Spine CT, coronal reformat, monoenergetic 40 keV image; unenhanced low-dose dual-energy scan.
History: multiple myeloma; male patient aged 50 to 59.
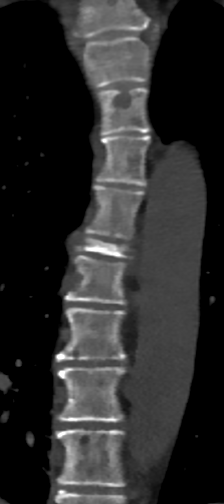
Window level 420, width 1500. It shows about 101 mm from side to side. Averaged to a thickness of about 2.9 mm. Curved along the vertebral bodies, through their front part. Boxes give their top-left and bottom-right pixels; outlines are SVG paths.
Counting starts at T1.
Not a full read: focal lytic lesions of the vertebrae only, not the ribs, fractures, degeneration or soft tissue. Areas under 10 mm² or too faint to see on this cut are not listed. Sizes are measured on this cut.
Levels shown: T1 to T11.
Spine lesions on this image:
Osteolytic lesion, 10 by 8 mm, at x1=113 y1=92 x2=133 y2=108. 5 by 3 mm osteolytic lesion, at x1=132 y1=118 x2=141 y2=124. Osteolytic lesion, 9 by 6 mm, at x1=126 y1=157 x2=140 y2=172. 6 by 4 mm osteolytic lesion, at x1=79 y1=436 x2=89 y2=448.
Total: four osteolytic lesions.